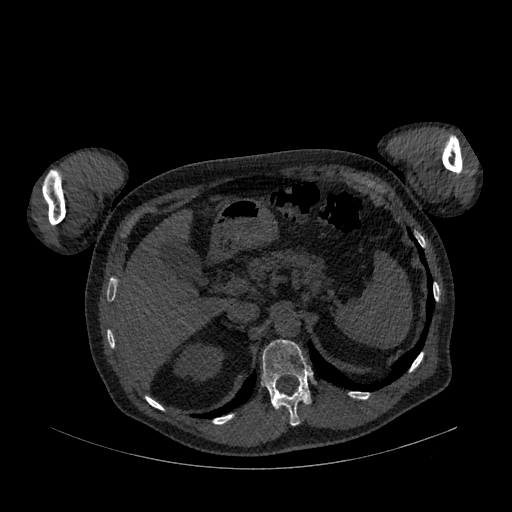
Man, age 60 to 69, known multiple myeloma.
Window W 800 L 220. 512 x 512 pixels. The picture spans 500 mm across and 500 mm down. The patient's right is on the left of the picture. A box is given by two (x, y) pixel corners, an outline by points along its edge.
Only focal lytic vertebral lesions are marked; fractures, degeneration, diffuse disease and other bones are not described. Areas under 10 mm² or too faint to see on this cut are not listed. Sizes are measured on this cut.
Axial CT slice of the trunk, standard (polyenergetic) image; non-contrast, dual-layer spectral CT.
Thoracic spine.
Vertebra: (262, 339)-(311, 408).
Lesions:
No lytic lesion is recorded on this cut.